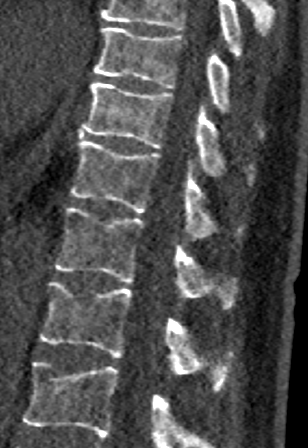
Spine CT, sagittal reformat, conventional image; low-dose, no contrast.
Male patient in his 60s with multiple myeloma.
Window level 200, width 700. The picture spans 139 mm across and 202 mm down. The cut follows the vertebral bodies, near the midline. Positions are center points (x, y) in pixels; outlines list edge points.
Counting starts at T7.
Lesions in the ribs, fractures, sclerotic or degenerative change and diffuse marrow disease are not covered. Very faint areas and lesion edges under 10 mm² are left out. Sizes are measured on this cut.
The image shows T7 to L2.
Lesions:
[{"label": "focal osteolytic lesion", "size": "partly visible", "location": "center (130, 5)"},
{"label": "focal osteolytic lesion", "size": "6 mm", "location": "center (120, 66)"},
{"label": "focal osteolytic lesion", "size": "5 mm", "location": "center (114, 176)"},
{"label": "focal osteolytic lesion", "size": "8 mm", "location": "center (133, 195)"}]